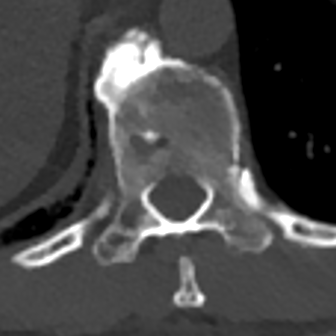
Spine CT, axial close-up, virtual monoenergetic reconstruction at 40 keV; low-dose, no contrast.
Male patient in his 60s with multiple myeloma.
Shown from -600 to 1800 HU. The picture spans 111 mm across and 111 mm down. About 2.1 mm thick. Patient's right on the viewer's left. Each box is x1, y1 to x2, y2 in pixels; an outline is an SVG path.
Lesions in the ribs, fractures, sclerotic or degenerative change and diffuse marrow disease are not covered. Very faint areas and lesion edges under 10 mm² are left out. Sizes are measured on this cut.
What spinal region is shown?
The slice lies in the thoracic spine.
The vertebra's cross-section is at x1=94 y1=30 x2=271 y2=265.
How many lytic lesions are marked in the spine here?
One focal osteolytic lesion.
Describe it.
- 12 x 7 mm focal osteolytic lesion, outline M133 135L140 136L148 144H154L162 138L167 142L148 155H140L130 142V137Z.